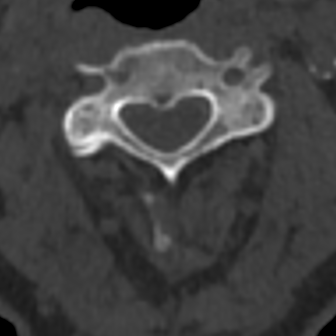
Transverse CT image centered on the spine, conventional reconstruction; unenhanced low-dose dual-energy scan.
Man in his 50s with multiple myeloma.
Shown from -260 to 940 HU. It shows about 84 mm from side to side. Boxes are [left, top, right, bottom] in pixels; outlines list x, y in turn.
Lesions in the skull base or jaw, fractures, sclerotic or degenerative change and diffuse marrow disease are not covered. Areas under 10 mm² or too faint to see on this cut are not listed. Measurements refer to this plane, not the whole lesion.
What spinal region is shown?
The slice lies in the cervical spine.
The vertebra's cross-section is at [62, 40, 276, 180].
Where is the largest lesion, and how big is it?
No focal lytic lesion is marked on this image.